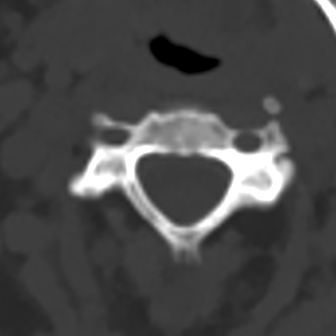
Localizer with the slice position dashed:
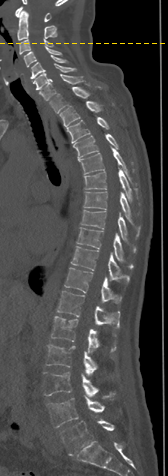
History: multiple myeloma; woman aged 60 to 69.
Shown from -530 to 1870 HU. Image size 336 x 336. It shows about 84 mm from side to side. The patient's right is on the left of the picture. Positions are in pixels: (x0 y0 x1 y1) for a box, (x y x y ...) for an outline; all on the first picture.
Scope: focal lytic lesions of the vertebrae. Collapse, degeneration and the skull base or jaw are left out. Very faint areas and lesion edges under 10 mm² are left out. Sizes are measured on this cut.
Top picture: spine CT, axial close-up, virtual monoenergetic reconstruction at 40 keV; low-dose technique without contrast.
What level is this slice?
The slice passes through C3.
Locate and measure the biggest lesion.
No focal lytic lesion is marked on this image.